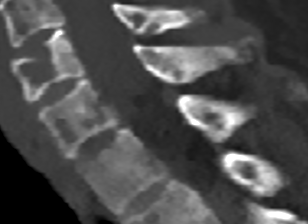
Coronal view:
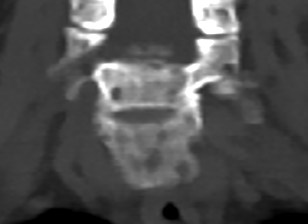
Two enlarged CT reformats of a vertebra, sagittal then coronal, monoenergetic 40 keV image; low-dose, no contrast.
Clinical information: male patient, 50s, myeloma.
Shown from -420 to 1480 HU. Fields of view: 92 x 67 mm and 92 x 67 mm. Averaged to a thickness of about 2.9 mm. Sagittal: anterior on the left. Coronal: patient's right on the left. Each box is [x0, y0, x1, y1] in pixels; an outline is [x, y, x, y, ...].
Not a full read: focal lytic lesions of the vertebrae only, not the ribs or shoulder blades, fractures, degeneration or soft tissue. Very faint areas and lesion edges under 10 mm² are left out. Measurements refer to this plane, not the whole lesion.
The pictures show the cervical and thoracic spine.
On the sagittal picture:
- 6 x 4 mm lytic lesion, at [13, 14, 28, 34].
- 11 x 9 mm lytic lesion, outline [41, 48, 48, 51, 54, 75, 42, 83, 35, 84, 23, 75, 20, 66, 31, 61, 31, 55].
- 8 x 4 mm lytic lesion, outline [57, 119, 63, 119, 70, 125, 75, 136, 71, 143, 59, 133, 55, 125].
- 7 x 3 mm lytic lesion, at [92, 101, 105, 125].
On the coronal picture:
- 7 x 5 mm lytic lesion, at [144, 150, 162, 172].
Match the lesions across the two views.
The lesion at [55, 119, 75, 143] (sagittal) is the one at [144, 150, 162, 172] (coronal).